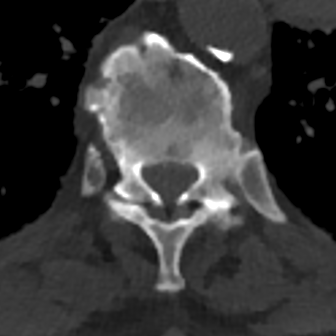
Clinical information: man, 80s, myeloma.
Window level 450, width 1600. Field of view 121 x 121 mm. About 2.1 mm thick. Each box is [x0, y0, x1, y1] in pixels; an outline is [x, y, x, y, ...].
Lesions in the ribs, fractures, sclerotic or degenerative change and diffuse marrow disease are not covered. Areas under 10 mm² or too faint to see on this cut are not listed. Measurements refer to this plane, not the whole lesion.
Axial CT slice, enlarged on the vertebra, virtual monoenergetic reconstruction at 40 keV; non-contrast, dual-layer spectral CT.
The slice lies in the thoracic spine.
Findings:
Focal osteolytic lesion, 7 x 4 mm, at [169, 59, 181, 77].